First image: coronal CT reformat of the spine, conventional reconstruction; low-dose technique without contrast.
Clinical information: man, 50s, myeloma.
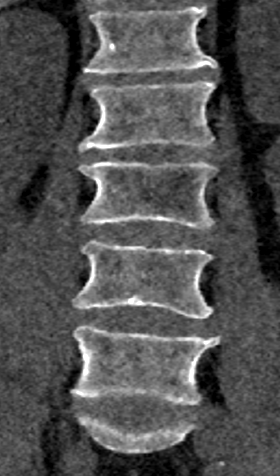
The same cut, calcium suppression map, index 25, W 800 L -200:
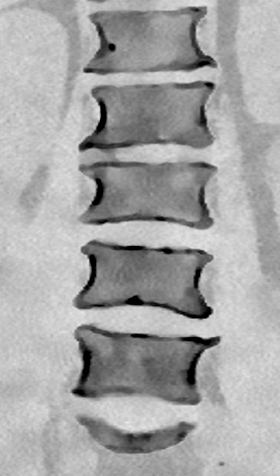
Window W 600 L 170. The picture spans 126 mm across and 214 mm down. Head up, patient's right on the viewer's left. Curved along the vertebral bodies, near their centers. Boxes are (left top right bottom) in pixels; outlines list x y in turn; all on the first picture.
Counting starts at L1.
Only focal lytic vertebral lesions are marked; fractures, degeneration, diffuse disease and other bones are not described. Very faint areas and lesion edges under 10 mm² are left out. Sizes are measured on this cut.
Vertebrae in view: L1 to L5.
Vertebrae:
L1: (83 7 216 73)
L2: (79 82 214 149)
L3: (79 161 216 228)
L4: (72 241 212 317)
L5: (72 325 219 404)
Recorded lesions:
- 12 by 10 mm lytic lesion, at (172 171 193 194).